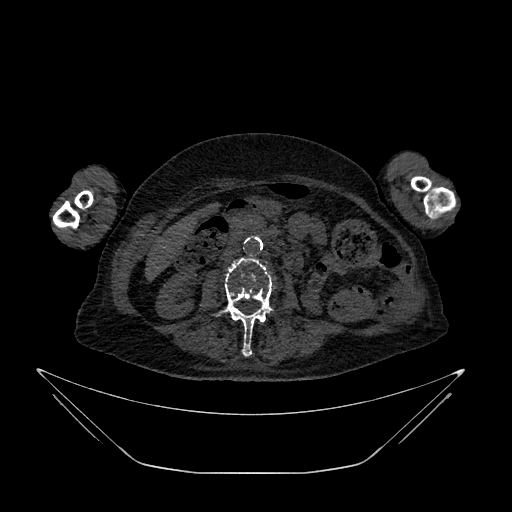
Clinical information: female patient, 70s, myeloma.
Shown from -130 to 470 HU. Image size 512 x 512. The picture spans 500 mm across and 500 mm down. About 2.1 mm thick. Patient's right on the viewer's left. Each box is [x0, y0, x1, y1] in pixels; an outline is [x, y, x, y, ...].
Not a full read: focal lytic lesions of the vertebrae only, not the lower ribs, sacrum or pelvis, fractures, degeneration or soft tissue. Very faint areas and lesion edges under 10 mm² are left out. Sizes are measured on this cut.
Transverse CT image of the body, standard (polyenergetic) image; low-dose, no contrast.
The slice lies in the lumbar spine.
Level: L3.
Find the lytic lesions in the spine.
- Osteolytic lesion, 4.4 x 3.8 cm, outline [242, 261, 244, 266, 251, 262, 256, 263, 268, 278, 266, 285, 268, 290, 264, 300, 262, 296, 262, 287, 257, 293, 254, 293, 252, 287, 249, 288, 247, 292, 241, 284, 240, 293, 237, 292, 236, 296, 232, 298, 235, 293, 229, 291, 227, 282, 230, 278, 230, 273, 239, 267].
- Osteolytic lesion, 1.9 x 0.4 cm, at [246, 324, 249, 343].